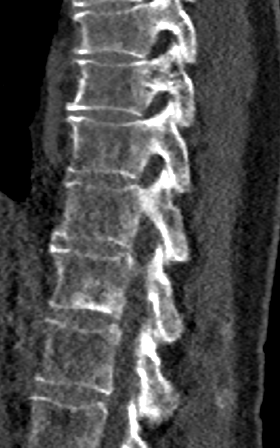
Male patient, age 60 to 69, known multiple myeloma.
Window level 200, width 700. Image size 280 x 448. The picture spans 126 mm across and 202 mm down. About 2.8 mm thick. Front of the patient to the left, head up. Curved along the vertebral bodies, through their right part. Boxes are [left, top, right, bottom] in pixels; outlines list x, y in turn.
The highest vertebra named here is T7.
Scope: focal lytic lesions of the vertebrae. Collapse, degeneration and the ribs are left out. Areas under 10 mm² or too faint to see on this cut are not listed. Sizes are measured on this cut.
Sagittal CT reformat of the spine, conventional image; unenhanced low-dose dual-energy scan.
The image shows T7 to L2.
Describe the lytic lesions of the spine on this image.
1.4 x 0.7 cm lytic lesion, at [115, 130, 130, 160]. 0.9 x 0.4 cm lytic lesion, at [52, 348, 60, 366]. 0.7 x 0.3 cm lytic lesion, at [90, 354, 104, 360]. Lytic lesion, 1.0 x 0.8 cm, at [49, 409, 69, 425].
Summary: four lytic lesions. The largest measures 1.4 x 0.7 cm.